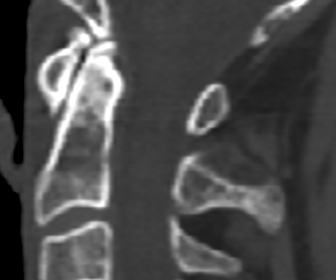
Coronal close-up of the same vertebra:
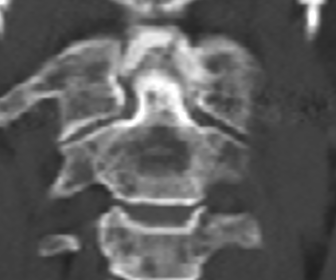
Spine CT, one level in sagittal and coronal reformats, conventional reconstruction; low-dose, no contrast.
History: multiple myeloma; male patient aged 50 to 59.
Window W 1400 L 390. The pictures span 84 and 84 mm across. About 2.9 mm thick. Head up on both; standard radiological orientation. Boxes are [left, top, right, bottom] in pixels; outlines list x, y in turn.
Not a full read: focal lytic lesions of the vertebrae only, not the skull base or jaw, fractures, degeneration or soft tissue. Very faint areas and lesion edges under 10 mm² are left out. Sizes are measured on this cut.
Region: cervical spine.
Centered on C2. Neighbors in view: C1 and C3.
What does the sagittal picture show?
- Focal lytic lesion, 1.3 x 1.1 cm, at [57, 128, 100, 171].
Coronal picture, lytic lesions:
- Focal lytic lesion, 0.5 x 0.4 cm, at [74, 161, 92, 178].
- Focal lytic lesion, 1.6 x 1.1 cm, at [129, 127, 190, 171].
- Focal lytic lesion, 0.6 x 0.2 cm, at [217, 158, 240, 169].
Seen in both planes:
Sagittal [57, 128, 100, 171] matches coronal [129, 127, 190, 171]; AP 11 mm, transverse 15 mm, craniocaudal 11 mm.